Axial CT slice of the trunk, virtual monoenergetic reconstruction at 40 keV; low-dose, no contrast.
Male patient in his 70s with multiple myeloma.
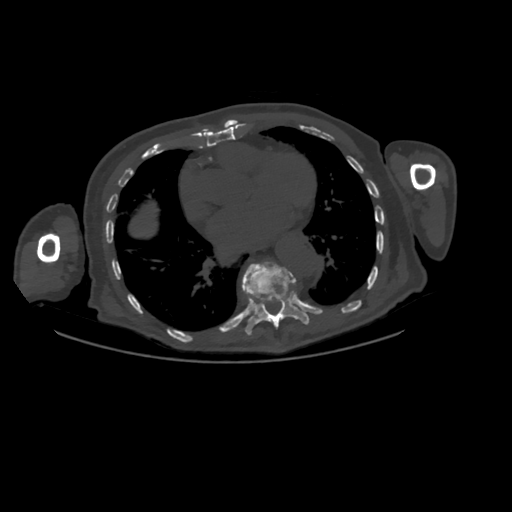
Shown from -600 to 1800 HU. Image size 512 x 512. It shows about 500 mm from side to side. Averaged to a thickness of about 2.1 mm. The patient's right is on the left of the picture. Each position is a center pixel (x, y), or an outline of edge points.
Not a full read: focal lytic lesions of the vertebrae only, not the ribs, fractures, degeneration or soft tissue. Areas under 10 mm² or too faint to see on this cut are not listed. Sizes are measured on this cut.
Region: thoracic spine.
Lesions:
Lytic lesion, 16 by 6 mm, seen as 2 separate areas, of which the first was measured, center (254, 299) and center (260, 309).
Lytic lesion, 20 by 9 mm, at center (288, 291).